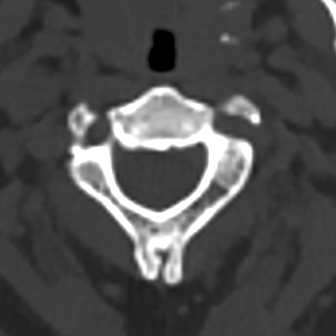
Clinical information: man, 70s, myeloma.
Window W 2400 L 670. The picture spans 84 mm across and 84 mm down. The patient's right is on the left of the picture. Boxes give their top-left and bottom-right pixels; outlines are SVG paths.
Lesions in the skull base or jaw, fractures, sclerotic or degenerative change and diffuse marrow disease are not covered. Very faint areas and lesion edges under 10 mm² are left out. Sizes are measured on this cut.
Transverse CT image centered on the spine, virtual monoenergetic reconstruction at 40 keV; low-dose technique without contrast.
Level: C2.
The vertebra's cross-section is at x1=68 y1=84 x2=259 y2=282.
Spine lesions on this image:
No focal lytic lesion is marked on this image.